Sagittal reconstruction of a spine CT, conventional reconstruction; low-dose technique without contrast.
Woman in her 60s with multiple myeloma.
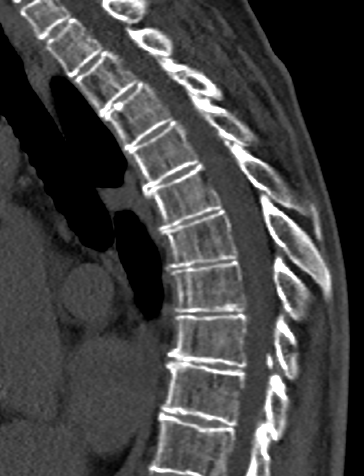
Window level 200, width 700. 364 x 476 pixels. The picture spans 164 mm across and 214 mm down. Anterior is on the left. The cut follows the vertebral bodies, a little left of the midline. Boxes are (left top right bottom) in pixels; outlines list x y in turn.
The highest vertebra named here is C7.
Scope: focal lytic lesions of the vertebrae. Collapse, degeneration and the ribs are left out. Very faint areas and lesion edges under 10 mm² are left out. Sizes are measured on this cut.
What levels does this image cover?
The image shows C7 to T10.
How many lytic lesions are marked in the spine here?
Nine focal lytic lesions.
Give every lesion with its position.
- Focal lytic lesion, 1.5 x 0.7 cm, seen as 2 separate areas, of which the first was measured, (82 76 106 104) and (103 58 121 79).
- Focal lytic lesion, 1.4 x 0.4 cm, at (118 113 133 141).
- Focal lytic lesion, 0.7 x 0.3 cm, at (190 80 203 87).
- Focal lytic lesion, 0.8 x 0.6 cm, at (197 230 209 247).
- Focal lytic lesion, 1.2 x 0.4 cm, at (216 220 228 245).
- Focal lytic lesion, 0.7 x 0.3 cm, at (231 267 237 281).
- Focal lytic lesion, 1.2 x 0.4 cm, at (190 325 198 351).
- Focal lytic lesion, 0.6 x 0.3 cm, at (207 375 213 387).
- Focal lytic lesion, 0.7 x 0.3 cm, seen as 2 separate areas, of which the first was measured, (211 444 219 458) and (205 461 213 475).